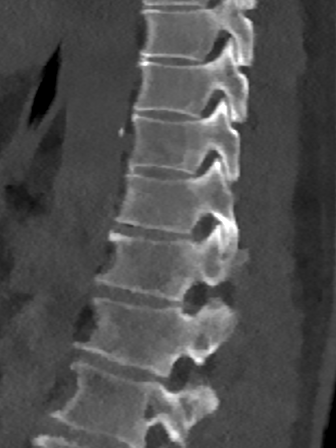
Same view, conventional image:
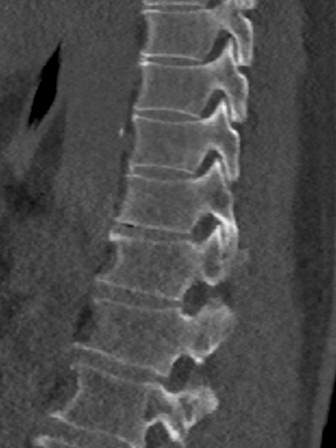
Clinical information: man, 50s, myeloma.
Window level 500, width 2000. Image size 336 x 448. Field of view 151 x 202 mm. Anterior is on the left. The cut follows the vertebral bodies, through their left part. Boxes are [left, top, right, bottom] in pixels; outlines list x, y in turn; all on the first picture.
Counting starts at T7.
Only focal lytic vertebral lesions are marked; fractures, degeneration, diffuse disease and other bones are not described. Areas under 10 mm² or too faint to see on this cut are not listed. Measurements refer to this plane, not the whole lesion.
Top picture: sagittal reconstruction of a spine CT, monoenergetic 40 keV image; low-dose technique without contrast.
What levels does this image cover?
The image shows T7 to L3.
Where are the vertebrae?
T7: [142, 0, 256, 8]
T8: [142, 0, 254, 65]
T9: [134, 41, 248, 122]
T10: [129, 101, 239, 180]
T11: [116, 160, 237, 247]
T12: [97, 225, 248, 300]
L1: [74, 299, 235, 376]
L2: [51, 362, 217, 447]
L3: [34, 435, 82, 447]
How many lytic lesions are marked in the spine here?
One focal lytic lesion.
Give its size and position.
- Focal lytic lesion, 1.2 x 0.7 cm, at [144, 397, 159, 421].